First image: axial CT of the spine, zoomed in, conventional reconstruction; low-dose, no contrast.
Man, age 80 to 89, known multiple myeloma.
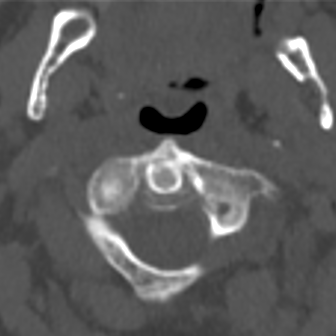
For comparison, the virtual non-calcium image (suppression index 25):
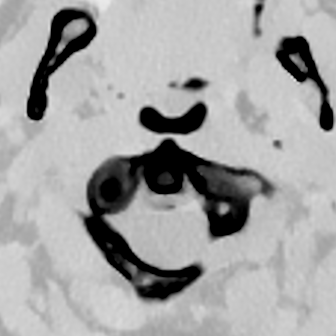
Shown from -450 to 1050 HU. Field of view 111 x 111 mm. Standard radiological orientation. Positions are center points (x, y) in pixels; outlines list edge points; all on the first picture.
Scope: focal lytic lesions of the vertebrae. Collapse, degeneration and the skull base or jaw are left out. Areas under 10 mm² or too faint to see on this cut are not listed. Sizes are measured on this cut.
The slice cuts parts of C1 and C2.
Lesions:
No lytic lesion is recorded on this cut.